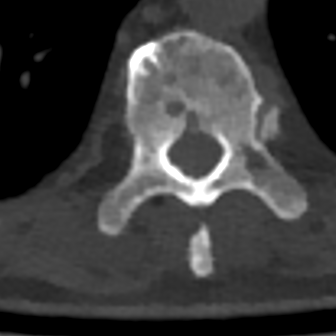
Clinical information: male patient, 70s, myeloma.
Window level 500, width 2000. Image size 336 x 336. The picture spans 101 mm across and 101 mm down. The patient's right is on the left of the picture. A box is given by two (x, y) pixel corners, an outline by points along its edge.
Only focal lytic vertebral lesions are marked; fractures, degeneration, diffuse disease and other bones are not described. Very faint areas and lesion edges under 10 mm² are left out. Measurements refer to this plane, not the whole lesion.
Axial CT of the spine, zoomed in, monoenergetic 40 keV image; unenhanced low-dose dual-energy scan.
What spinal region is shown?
The slice lies in the thoracic spine.
The slice cuts parts of T9 and T10.
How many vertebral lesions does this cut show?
Two lytic lesions.
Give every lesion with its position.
6 x 5 mm lytic lesion, at (167, 101)-(185, 116).
7 x 5 mm lytic lesion, at (248, 150)-(266, 169).